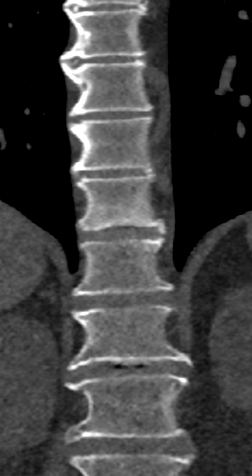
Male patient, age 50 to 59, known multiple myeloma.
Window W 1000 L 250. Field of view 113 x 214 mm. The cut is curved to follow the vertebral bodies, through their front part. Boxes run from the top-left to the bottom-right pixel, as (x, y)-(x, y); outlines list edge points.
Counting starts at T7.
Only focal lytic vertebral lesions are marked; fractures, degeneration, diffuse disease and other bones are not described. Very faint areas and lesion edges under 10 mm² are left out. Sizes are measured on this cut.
Coronal reconstruction of a spine CT, standard (polyenergetic) image; unenhanced low-dose dual-energy scan.
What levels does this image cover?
Levels shown: T7 to L3.
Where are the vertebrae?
T7: (65, 0)-(140, 5)
T8: (61, 9)-(144, 58)
T9: (61, 61)-(151, 114)
T10: (69, 117)-(151, 171)
T11: (76, 176)-(164, 231)
T12: (72, 238)-(172, 295)
L1: (68, 306)-(190, 368)
L2: (65, 374)-(187, 441)
L3: (69, 455)-(190, 475)
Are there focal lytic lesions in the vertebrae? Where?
No focal lytic lesion is marked on this image.